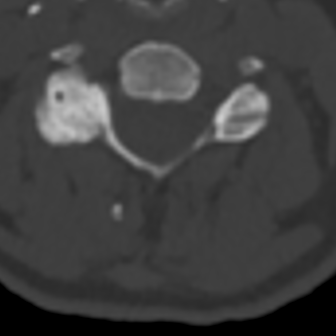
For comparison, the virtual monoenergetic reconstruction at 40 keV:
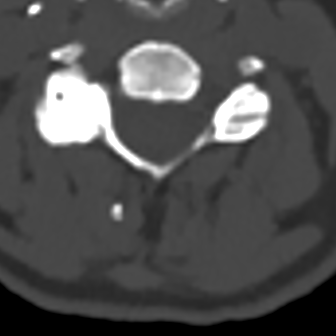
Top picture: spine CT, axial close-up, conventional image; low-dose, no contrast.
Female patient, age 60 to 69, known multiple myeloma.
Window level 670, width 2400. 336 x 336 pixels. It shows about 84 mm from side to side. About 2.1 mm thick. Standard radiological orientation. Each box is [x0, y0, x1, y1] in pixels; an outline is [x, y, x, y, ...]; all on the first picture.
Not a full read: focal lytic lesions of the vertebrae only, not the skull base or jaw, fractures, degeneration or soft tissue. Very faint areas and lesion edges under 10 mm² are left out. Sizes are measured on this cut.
The slice lies in the cervical spine.
Recorded lesions:
No lytic lesion was outlined on this cut.